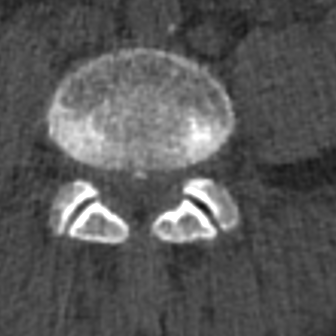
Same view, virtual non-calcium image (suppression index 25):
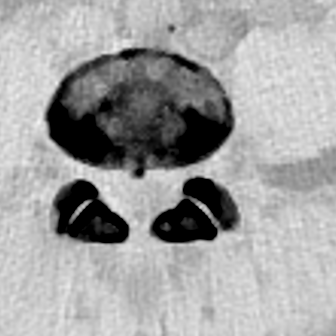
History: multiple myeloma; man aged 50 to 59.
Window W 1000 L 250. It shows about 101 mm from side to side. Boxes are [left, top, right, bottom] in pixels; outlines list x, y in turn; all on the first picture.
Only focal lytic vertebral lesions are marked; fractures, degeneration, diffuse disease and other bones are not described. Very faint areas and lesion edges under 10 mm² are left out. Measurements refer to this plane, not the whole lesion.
First image: transverse CT image centered on the spine, standard (polyenergetic) image; low-dose, no contrast.
Lumbar spine.
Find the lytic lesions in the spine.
No focal lytic lesion is marked on this image.